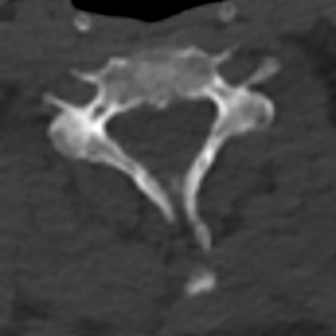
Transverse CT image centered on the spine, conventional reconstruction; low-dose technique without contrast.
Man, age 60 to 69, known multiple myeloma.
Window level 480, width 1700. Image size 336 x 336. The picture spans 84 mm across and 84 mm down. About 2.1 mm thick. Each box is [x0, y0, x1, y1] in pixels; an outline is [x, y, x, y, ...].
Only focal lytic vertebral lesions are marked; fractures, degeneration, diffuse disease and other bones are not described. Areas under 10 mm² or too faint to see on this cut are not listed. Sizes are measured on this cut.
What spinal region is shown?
Cervical spine.
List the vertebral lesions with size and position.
No lytic lesion is recorded on this cut.